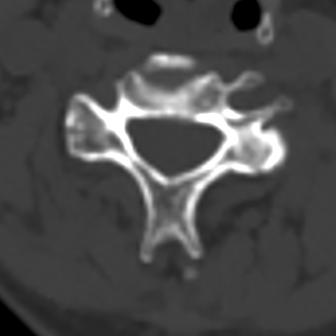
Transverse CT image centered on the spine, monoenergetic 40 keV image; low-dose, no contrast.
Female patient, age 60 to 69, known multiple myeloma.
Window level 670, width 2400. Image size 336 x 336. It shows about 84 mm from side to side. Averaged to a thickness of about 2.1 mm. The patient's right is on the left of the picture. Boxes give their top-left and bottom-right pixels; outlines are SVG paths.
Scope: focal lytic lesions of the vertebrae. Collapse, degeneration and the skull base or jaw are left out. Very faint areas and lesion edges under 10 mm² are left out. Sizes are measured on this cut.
Cervical spine.
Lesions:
No lytic lesion is recorded on this cut.